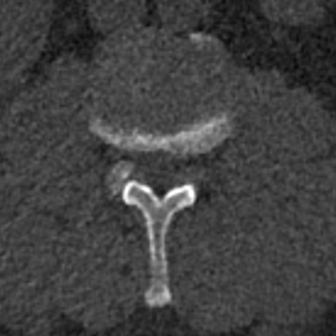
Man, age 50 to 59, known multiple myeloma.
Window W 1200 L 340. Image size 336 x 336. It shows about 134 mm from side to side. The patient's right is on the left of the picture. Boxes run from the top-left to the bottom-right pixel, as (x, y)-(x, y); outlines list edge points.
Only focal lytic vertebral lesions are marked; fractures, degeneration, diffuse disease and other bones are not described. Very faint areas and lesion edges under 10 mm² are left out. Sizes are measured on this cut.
Axial CT of the spine, zoomed in, conventional image; low-dose, no contrast.
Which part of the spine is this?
The slice lies in the lumbar spine.
The vertebra's cross-section is at (91, 112)-(232, 306).
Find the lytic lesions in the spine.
No lytic lesion is recorded on this cut.